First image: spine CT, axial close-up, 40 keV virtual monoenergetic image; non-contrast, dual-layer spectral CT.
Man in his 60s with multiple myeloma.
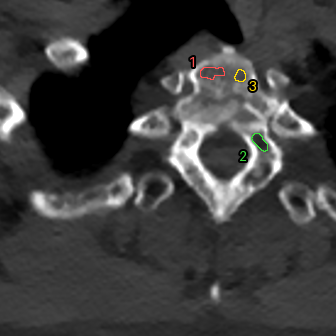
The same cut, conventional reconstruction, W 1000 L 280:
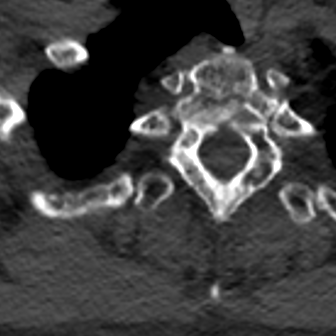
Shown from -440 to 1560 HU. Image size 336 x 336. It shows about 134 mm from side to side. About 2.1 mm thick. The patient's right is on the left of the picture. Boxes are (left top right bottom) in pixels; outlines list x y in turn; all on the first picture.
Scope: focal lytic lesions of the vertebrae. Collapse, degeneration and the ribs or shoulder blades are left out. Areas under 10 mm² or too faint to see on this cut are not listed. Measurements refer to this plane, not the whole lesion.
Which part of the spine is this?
The slice lies in the thoracic spine.
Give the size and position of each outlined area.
1. 9 x 4 mm osteolytic lesion, at (201 68 223 78).
2. 8 x 3 mm osteolytic lesion, at (252 134 266 150).
3. 4 x 4 mm osteolytic lesion, at (235 70 244 80).